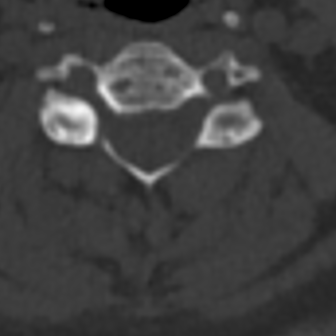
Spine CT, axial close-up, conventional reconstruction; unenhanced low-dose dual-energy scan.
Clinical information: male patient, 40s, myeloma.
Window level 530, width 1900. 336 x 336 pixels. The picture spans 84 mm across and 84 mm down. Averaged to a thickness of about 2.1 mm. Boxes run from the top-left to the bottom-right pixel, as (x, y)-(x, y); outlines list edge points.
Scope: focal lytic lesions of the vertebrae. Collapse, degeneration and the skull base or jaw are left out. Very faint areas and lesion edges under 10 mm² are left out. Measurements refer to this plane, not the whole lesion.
The slice lies in the cervical spine.
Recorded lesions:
No lytic lesion was outlined on this cut.